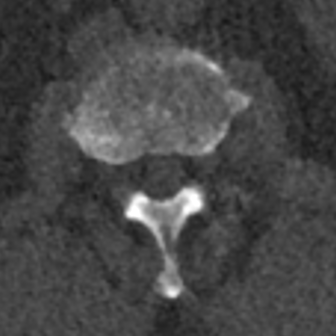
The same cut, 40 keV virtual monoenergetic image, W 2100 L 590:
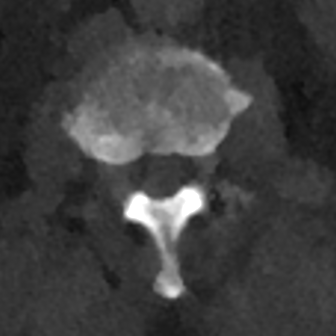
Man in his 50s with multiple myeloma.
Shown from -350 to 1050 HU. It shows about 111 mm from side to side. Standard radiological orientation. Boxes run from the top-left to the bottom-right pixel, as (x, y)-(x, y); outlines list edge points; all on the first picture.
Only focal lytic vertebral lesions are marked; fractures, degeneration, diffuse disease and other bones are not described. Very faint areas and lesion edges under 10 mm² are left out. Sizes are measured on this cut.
Top picture: spine CT, axial close-up, standard (polyenergetic) image; non-contrast, dual-layer spectral CT.
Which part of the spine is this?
The slice lies in the lumbar spine.
The slice passes through L1.
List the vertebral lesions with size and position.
No lytic lesion was outlined on this cut.